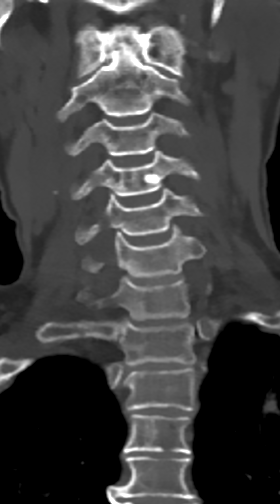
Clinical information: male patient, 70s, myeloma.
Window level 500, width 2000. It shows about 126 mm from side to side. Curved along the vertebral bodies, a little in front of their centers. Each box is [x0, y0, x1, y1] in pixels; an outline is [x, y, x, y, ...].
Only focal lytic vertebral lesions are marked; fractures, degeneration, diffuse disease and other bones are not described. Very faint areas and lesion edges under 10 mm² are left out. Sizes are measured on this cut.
Coronal reconstruction of a spine CT, 40 keV virtual monoenergetic image; unenhanced low-dose dual-energy scan.
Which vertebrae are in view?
The image shows C1 to T4.
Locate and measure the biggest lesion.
12 x 4 mm focal lytic lesion, in 2 parts (size of the first), [113, 88, 139, 96] and [115, 75, 139, 84].
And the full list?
- 5 x 3 mm focal lytic lesion, at [101, 83, 109, 91].
- 12 x 4 mm focal lytic lesion, in 2 parts (size of the first), [113, 88, 139, 96] and [115, 75, 139, 84].
- 4 x 3 mm focal lytic lesion, at [111, 131, 118, 140].
- 9 x 7 mm focal lytic lesion, at [161, 431, 177, 449].